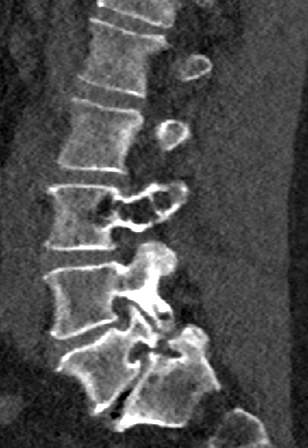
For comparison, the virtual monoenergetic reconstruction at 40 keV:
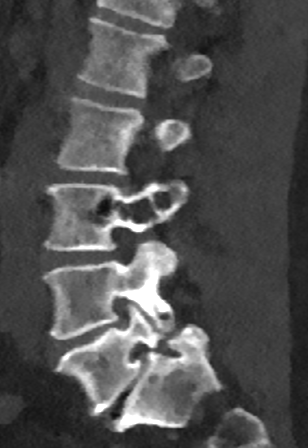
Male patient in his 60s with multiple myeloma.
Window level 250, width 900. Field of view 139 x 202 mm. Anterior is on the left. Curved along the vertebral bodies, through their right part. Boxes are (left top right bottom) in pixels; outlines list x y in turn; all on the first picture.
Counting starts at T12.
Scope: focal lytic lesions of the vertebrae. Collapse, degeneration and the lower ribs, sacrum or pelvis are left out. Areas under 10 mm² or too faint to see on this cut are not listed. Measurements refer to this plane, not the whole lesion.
First image: sagittal CT reformat of the spine, standard (polyenergetic) image; low-dose, no contrast.
The image shows T12 to L5.
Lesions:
Focal lytic lesion, 3.0 x 1.2 cm, seen as 2 separate areas, of which the first was measured, (88 200 154 225) and (155 193 172 208).